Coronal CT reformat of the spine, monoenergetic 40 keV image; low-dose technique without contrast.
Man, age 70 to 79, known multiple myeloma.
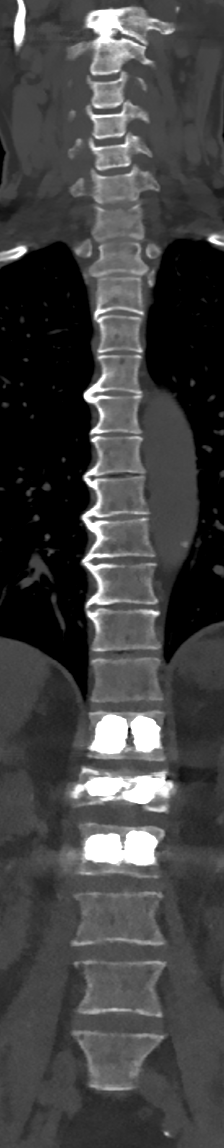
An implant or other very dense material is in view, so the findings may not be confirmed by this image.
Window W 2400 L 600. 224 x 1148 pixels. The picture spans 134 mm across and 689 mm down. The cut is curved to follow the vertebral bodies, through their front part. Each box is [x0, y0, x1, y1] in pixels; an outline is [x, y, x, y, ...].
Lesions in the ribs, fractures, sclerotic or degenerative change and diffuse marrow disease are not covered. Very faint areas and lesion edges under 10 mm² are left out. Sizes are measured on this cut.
The image shows C1 to L5.
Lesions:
5 x 4 mm focal lytic lesion, at [131, 246, 137, 253]. Focal lytic lesion, 6 x 5 mm, at [108, 502, 116, 510]. Focal lytic lesion, 5 x 4 mm, at [126, 500, 132, 507]. Focal lytic lesion, 7 x 4 mm, at [110, 542, 117, 552].
Summary: four focal lytic lesions. The largest measures 7 x 4 mm.